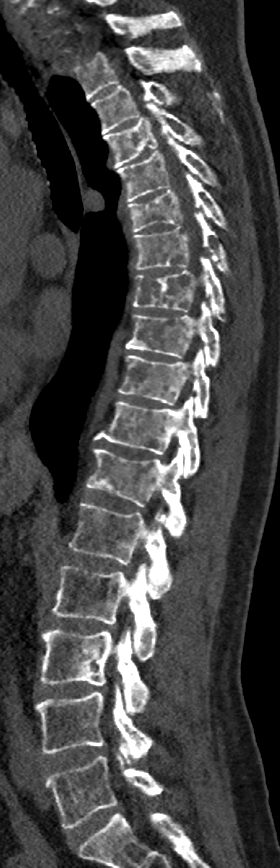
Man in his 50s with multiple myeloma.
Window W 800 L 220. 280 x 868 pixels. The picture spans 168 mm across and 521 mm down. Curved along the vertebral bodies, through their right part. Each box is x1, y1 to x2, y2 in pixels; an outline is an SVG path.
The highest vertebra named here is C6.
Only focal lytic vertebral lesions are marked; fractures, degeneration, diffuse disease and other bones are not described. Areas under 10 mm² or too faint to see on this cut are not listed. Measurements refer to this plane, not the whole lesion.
Spine CT, sagittal reformat, conventional image; non-contrast, dual-layer spectral CT.
The image shows C6 to L5.
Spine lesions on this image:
[{"label": "focal lytic lesion", "size": "partly shown", "location": "in 2 parts, outline M35 0H59L57 4L62 8L84 17L92 29L99 30L100 49L89 62L81 65L79 56L71 57L74 63L71 71L77 80L57 73L27 43L33 33L25 31L23 20L28 9L36 5Z and x1=90 y1=74 x2=102 y2=90"},
{"label": "focal lytic lesion", "size": "5 by 3 mm", "location": "x1=114 y1=109 x2=119 y2=115"},
{"label": "focal lytic lesion", "size": "5 by 3 mm", "location": "x1=119 y1=92 x2=125 y2=97"},
{"label": "focal lytic lesion", "size": "8 by 5 mm", "location": "in 3 parts (size of the first), x1=131 y1=133 x2=139 y2=146, x1=121 y1=151 x2=126 y2=159 and x1=118 y1=137 x2=125 y2=143"},
{"label": "focal lytic lesion", "size": "6 by 5 mm", "location": "x1=135 y1=166 x2=144 y2=173"},
{"label": "focal lytic lesion", "size": "13 by 5 mm", "location": "x1=145 y1=214 x2=165 y2=222"},
{"label": "focal lytic lesion", "size": "6 by 4 mm", "location": "x1=163 y1=196 x2=170 y2=204"},
{"label": "focal lytic lesion", "size": "14 by 6 mm", "location": "x1=147 y1=246 x2=161 y2=264"},
{"label": "focal lytic lesion", "size": "7 by 2 mm", "location": "x1=162 y1=253 x2=167 y2=263"},
{"label": "focal lytic lesion", "size": "9 by 6 mm", "location": "x1=170 y1=255 x2=183 y2=265"},
{"label": "focal lytic lesion", "size": "8 by 5 mm", "location": "x1=209 y1=236 x2=218 y2=248"},
{"label": "focal lytic lesion", "size": "19 by 16 mm", "location": "in 2 parts (size of the first), x1=139 y1=278 x2=166 y2=304 and x1=166 y1=279 x2=177 y2=294"},
{"label": "focal lytic lesion", "size": "7 by 6 mm", "location": "x1=178 y1=275 x2=188 y2=286"},
{"label": "focal lytic lesion", "size": "25 by 17 mm", "location": "outline M144 320H151L152 324L175 322V324L166 325L161 332L160 336L164 339L163 348L158 346L160 343L154 340L152 336L153 333L150 330L144 335L148 338L150 342L154 343L156 347H149L145 341L137 338V332L146 324L142 321Z"},
{"label": "focal lytic lesion", "size": "17 by 11 mm", "location": "x1=129 y1=362 x2=147 y2=387"},
{"label": "focal lytic lesion", "size": "4 by 3 mm", "location": "x1=121 y1=434 x2=127 y2=438"},
{"label": "focal lytic lesion", "size": "9 by 5 mm", "location": "x1=145 y1=439 x2=159 y2=447"},
{"label": "focal lytic lesion", "size": "9 by 8 mm", "location": "x1=100 y1=455 x2=113 y2=467"},
{"label": "focal lytic lesion", "size": "16 by 10 mm", "location": "x1=131 y1=462 x2=152 y2=482"},
{"label": "focal lytic lesion", "size": "29 by 16 mm", "location": "outline M79 579H85L86 586H107L105 596H80L74 610L68 611L66 609V605L72 597L69 595L75 589L74 583Z"},
{"label": "focal lytic lesion", "size": "6 by 3 mm", "location": "x1=100 y1=578 x2=109 y2=583"},
{"label": "focal lytic lesion", "size": "5 by 4 mm", "location": "x1=91 y1=662 x2=97 y2=668"},
{"label": "focal lytic lesion", "size": "5 by 3 mm", "location": "x1=57 y1=780 x2=64 y2=784"}]